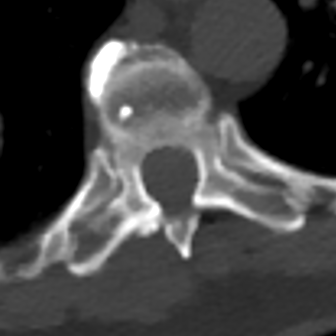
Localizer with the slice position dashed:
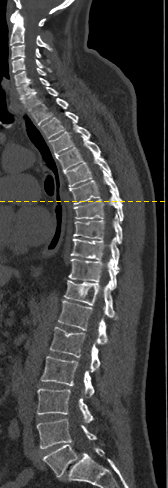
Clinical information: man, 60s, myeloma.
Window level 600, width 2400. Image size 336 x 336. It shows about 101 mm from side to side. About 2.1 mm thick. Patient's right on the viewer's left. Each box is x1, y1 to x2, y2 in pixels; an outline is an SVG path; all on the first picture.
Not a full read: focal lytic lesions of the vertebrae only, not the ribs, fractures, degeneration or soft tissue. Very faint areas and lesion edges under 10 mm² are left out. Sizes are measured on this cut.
Top picture: axial CT of the spine, zoomed in, monoenergetic 40 keV image; low-dose, no contrast.
The slice cuts parts of T6 and T7.
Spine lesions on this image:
No lytic lesion was outlined on this cut.